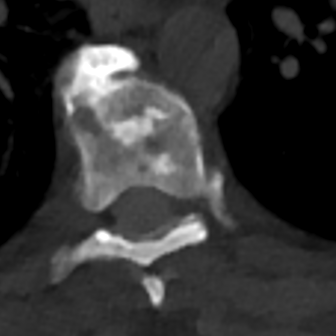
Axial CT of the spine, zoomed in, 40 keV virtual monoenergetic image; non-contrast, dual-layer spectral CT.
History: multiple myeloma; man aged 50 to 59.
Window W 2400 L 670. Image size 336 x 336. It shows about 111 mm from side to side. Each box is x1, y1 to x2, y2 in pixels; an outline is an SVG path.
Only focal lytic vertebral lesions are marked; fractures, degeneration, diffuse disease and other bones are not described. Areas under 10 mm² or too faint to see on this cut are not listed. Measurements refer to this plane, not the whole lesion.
The slice lies in the thoracic spine.
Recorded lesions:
- 11 x 7 mm lytic lesion, at x1=73 y1=107 x2=101 y2=135.